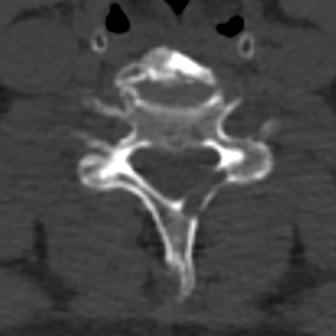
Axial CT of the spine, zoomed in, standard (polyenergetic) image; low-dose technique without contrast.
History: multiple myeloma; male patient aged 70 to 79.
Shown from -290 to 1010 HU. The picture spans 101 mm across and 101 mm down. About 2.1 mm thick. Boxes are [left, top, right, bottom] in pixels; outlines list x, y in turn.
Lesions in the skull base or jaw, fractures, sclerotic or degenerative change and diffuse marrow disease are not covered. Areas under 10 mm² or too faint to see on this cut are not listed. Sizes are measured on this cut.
Cervical spine.
Lesions:
Lytic lesion, 5 mm, at [185, 197, 200, 212].
In all, one lytic lesion on this image.